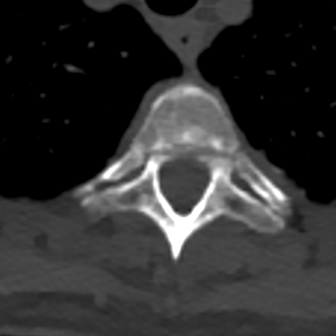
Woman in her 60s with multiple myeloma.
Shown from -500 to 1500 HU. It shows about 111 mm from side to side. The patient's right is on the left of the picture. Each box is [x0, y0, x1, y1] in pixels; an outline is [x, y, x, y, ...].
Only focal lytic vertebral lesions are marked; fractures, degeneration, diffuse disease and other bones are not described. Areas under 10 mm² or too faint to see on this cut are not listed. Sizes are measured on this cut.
Axial CT slice, enlarged on the vertebra, monoenergetic 40 keV image; unenhanced low-dose dual-energy scan.
The slice lies in the thoracic spine.
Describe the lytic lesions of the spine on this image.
No focal lytic lesion is marked on this image.